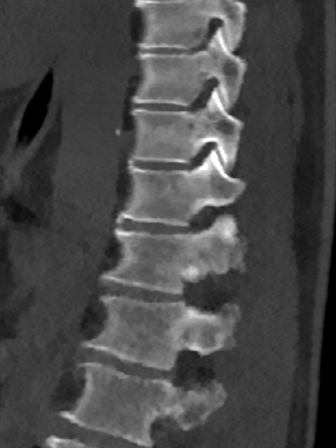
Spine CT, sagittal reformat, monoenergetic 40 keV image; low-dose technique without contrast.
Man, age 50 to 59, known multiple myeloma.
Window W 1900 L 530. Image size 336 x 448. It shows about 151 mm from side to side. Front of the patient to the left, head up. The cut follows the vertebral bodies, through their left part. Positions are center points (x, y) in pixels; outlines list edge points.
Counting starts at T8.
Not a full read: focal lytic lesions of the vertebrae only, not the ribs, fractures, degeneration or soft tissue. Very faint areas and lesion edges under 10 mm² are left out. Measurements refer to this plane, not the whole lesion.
The image shows T8 to L3.
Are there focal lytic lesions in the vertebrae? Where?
Focal lytic lesion, 8 x 5 mm, at center (223, 126). 6 x 4 mm focal lytic lesion, at center (219, 188).
In all, two focal lytic lesions on this image.